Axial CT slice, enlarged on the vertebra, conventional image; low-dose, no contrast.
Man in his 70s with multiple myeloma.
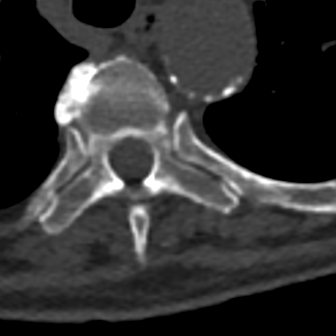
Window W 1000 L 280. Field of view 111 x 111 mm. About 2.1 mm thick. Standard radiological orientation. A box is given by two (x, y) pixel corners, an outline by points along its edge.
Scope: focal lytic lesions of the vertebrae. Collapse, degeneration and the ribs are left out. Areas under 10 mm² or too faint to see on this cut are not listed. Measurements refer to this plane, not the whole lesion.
Thoracic spine.
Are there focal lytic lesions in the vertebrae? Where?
No focal lytic lesion is marked on this image.